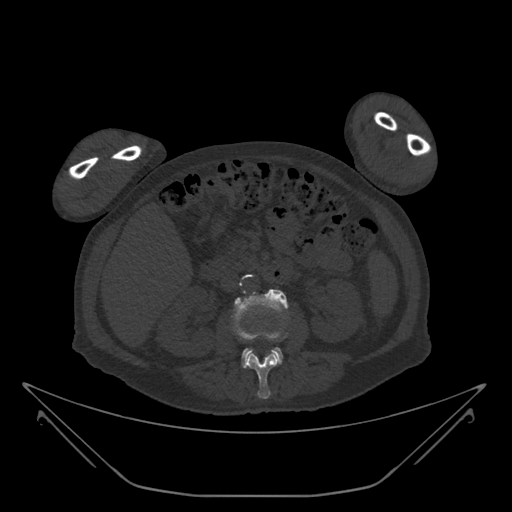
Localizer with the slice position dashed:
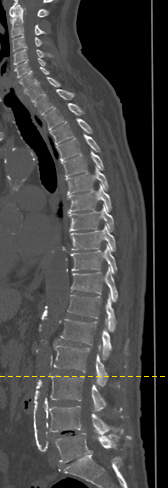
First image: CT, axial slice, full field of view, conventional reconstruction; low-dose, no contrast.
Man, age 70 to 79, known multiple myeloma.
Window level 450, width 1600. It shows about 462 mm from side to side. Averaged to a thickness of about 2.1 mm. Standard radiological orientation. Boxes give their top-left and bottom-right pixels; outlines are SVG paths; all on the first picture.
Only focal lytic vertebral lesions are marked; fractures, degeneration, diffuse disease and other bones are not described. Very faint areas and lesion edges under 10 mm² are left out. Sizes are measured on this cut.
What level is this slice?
The slice cuts parts of L2 and L3.
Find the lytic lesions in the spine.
No focal lytic lesion is marked on this image.